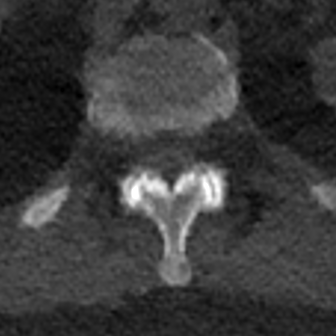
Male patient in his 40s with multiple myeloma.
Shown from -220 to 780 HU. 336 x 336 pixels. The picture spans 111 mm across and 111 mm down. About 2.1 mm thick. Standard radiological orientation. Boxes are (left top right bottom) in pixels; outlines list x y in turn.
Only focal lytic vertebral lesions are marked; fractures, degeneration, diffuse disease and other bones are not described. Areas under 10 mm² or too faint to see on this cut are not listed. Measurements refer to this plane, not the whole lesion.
Spine CT, axial close-up, 80 keV virtual monoenergetic image; non-contrast, dual-layer spectral CT.
Thoracic and lumbar spine.
Vertebra: (88 89 234 283).
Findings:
No focal lytic lesion is marked on this image.